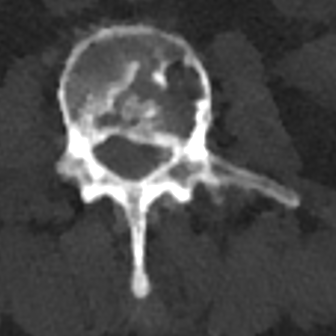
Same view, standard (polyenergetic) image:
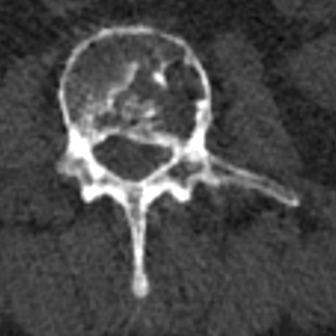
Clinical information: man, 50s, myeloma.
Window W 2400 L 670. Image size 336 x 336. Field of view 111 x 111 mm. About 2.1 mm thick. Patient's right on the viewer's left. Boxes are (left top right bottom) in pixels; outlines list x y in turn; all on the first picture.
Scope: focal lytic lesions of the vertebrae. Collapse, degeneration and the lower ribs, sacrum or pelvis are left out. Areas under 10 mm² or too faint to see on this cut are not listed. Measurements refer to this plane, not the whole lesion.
Top picture: axial CT slice, enlarged on the vertebra, monoenergetic 40 keV image; unenhanced low-dose dual-energy scan.
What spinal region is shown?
Region: lumbar spine.
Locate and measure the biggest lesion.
- 2.8 x 2.0 cm osteolytic lesion, in 2 parts (size of the first), outline (154 58 157 64 151 71 151 83 160 91 169 86 167 68 174 61 191 67 198 74 195 82 201 94 190 103 195 124 188 137 183 137 179 131 166 130 163 106 153 99 141 101 131 88 137 79 137 71 146 70) and (99 114 121 125).